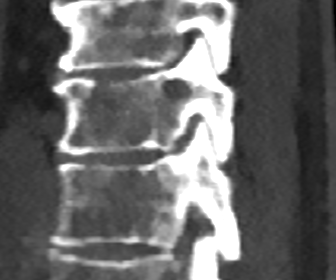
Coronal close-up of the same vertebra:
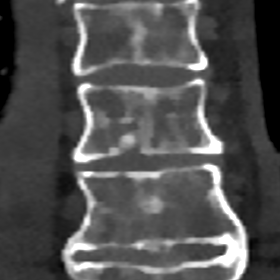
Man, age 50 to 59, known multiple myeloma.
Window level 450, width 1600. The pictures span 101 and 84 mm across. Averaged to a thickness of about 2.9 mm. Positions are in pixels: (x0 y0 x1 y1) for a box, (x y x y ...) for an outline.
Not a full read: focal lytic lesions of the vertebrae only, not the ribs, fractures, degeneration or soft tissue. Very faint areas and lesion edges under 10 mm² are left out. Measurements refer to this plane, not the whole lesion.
Sagittal and coronal CT close-ups of one vertebra, 40 keV virtual monoenergetic image; low-dose, no contrast.
Thoracic spine.
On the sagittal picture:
| Label | Size on this cut | Position |
|---|---|---|
| osteolytic lesion | 10 x 6 mm | seen as 2 separate areas, of which the first was measured, (131 33 164 55) and (104 6 131 27) |
| osteolytic lesion | 21 x 11 mm | seen as 3 separate areas, of which the first was measured, outline (98 87 124 97 122 108 116 113 115 125 103 137 98 138 88 133 80 145 75 145 69 138 76 129 91 127 85 100), (155 79 188 123) and (123 126 150 145) |
| osteolytic lesion | 32 x 19 mm | outline (129 170 138 171 146 182 157 179 160 190 170 195 135 204 153 207 146 233 141 233 141 225 136 223 128 234 109 226 108 235 75 237 72 234 75 211 85 210 96 216 110 210 110 202 101 193 103 191 90 187 102 189 110 184 113 175) |
| osteolytic lesion | partly visible | (66 265 90 279) |
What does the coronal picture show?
| Finding | Size | Location |
|---|---|---|
| osteolytic lesion | 21 x 15 mm | seen as 2 separate areas, of which the first was measured, (81 10 133 65) and (144 8 187 56) |
| osteolytic lesion | 22 x 14 mm | seen as 2 separate areas, of which the first was measured, outline (195 86 198 87 200 95 197 105 191 112 191 126 197 131 199 141 194 145 189 144 188 125 182 128 179 125 181 116 173 111 165 117 174 140 161 137 154 145 154 108 164 98 180 99 189 88) and outline (103 90 110 90 121 101 124 113 118 118 118 122 122 125 137 126 119 135 117 140 104 150 99 150 90 145 90 137 97 130 110 129 112 121 102 109 91 106 87 97) |
| osteolytic lesion | 30 x 20 mm | seen as 2 separate areas, of which the first was measured, outline (198 172 209 172 211 185 205 199 213 213 227 219 233 225 232 229 207 237 188 235 183 227 177 227 178 233 172 237 138 232 136 220 152 219 152 214 176 205 165 198 167 186 178 183 178 176 197 182 201 179) and outline (88 178 127 178 136 188 131 204 141 209 142 214 113 215 114 230 108 242 100 240 100 234 106 229 103 217 114 208 103 206 97 200 93 192 94 186 101 183 90 181) |
| osteolytic lesion | partly visible | seen as 2 separate areas, (97 268 150 279) and (197 266 231 279) |